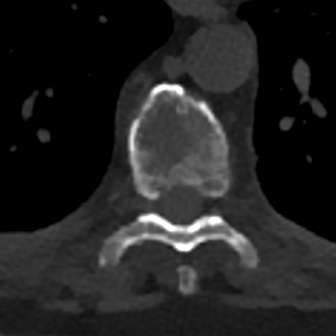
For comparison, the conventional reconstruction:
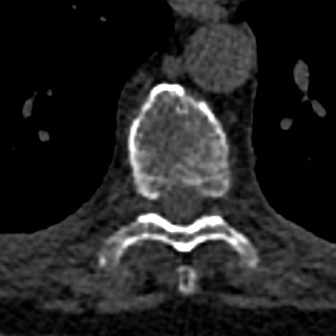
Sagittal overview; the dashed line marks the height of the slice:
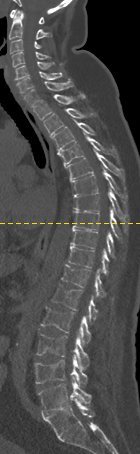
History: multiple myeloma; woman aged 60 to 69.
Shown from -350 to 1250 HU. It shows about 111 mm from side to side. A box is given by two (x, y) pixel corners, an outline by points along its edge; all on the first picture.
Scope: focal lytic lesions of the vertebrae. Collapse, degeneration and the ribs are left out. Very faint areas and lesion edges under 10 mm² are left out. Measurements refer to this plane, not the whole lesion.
First image: transverse CT image centered on the spine, 40 keV virtual monoenergetic image; low-dose, no contrast.
The slice cuts parts of T7 and T8.
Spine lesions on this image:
2.5 x 1.8 cm lytic lesion, outline (160, 97) (164, 102) (176, 104) (176, 112) (184, 117) (184, 128) (192, 136) (193, 142) (184, 157) (166, 171) (162, 168) (148, 172) (145, 167) (151, 162) (154, 153) (140, 144) (139, 130) (148, 114) (156, 111).
Total: one lytic lesion.